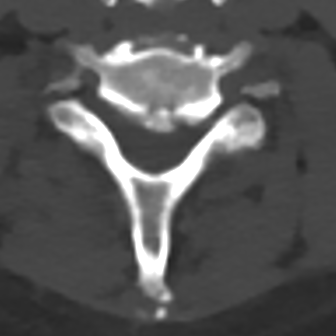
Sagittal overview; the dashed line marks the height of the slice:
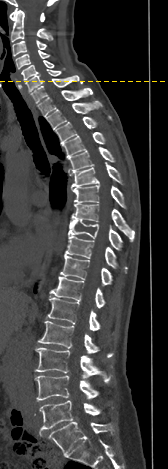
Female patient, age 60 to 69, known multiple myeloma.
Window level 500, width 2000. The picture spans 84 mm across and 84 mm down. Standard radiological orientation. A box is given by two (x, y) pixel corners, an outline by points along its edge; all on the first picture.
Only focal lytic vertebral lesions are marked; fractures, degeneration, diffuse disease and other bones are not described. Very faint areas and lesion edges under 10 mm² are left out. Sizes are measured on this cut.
Top picture: axial CT of the spine, zoomed in, virtual monoenergetic reconstruction at 40 keV; low-dose technique without contrast.
Levels in the slice: C6 and C7.
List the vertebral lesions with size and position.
No focal lytic lesion is marked on this image.